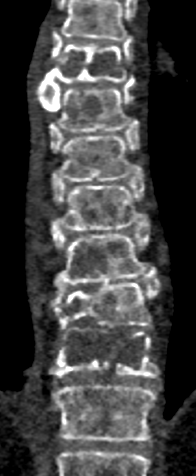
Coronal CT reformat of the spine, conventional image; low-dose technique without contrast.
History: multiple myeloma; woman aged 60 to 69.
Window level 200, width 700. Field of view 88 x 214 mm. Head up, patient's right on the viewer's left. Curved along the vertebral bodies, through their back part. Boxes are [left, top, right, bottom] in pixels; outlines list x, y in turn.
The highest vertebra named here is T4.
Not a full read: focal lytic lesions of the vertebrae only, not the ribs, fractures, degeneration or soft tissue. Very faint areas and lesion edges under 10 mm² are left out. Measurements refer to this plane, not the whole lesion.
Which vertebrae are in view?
Levels shown: T4 to L1.
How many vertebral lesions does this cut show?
Twelve focal osteolytic lesions.
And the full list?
- 0.7 x 0.4 cm focal osteolytic lesion, at [79, 7, 93, 15].
- 0.4 x 0.3 cm focal osteolytic lesion, at [106, 11, 114, 18].
- 1.6 x 1.1 cm focal osteolytic lesion, in 2 parts (size of the first), [88, 52, 121, 76] and [60, 51, 85, 76]; attenuation near 40 HU.
- 1.7 x 1.0 cm focal osteolytic lesion, outline [90, 96, 95, 96, 99, 100, 100, 112, 95, 117, 91, 117, 85, 113, 79, 113, 74, 122, 70, 121, 65, 110, 66, 107, 69, 106, 73, 109, 80, 109, 86, 97]; attenuation near 60 HU.
- 0.8 x 0.5 cm focal osteolytic lesion, at [82, 210, 97, 221].
- 0.6 x 0.5 cm focal osteolytic lesion, in 2 parts (size of the first), [105, 204, 116, 215] and [122, 207, 130, 221].
- 2.6 x 1.3 cm focal osteolytic lesion, outline [110, 242, 118, 242, 120, 246, 115, 251, 106, 250, 102, 252, 106, 256, 106, 264, 103, 268, 94, 267, 83, 276, 72, 277, 70, 270, 73, 265, 75, 250, 86, 251, 88, 247, 104, 249]; attenuation near 40 HU.
- 0.9 x 0.6 cm focal osteolytic lesion, at [64, 299, 82, 314].
- 0.6 x 0.5 cm focal osteolytic lesion, at [105, 293, 116, 303].
- 3.7 x 1.6 cm focal osteolytic lesion, outline [74, 333, 142, 337, 145, 353, 139, 359, 138, 368, 121, 362, 112, 364, 108, 359, 98, 358, 69, 364, 66, 361, 68, 353, 64, 341]; attenuation near 30 HU.
- 1.0 x 0.5 cm focal osteolytic lesion, at [83, 388, 102, 399].
- Partly shown focal osteolytic lesion, in 3 parts, [64, 459, 78, 475], [95, 468, 119, 475] and [129, 467, 139, 475].